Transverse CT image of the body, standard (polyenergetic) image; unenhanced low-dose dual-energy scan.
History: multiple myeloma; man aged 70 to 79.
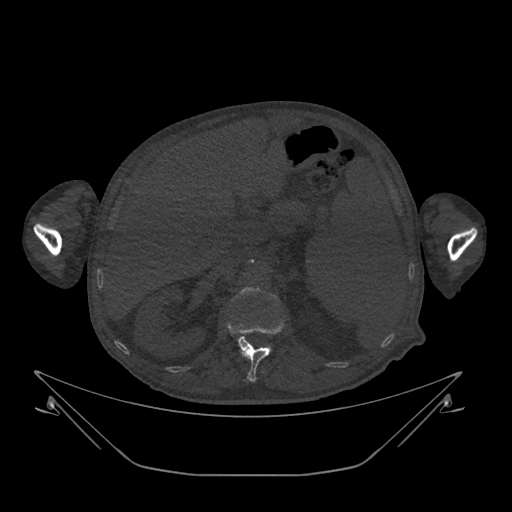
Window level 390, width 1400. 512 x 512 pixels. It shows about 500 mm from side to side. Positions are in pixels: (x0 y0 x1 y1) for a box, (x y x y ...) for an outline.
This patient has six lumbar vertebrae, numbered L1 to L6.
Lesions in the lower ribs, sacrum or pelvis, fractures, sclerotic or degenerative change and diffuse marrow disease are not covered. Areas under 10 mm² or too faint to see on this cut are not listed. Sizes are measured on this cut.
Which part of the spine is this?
Region: lumbar spine.
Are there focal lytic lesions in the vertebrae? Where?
No lytic lesion was outlined on this cut.